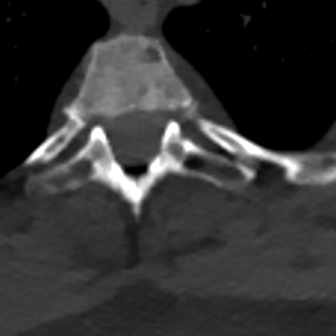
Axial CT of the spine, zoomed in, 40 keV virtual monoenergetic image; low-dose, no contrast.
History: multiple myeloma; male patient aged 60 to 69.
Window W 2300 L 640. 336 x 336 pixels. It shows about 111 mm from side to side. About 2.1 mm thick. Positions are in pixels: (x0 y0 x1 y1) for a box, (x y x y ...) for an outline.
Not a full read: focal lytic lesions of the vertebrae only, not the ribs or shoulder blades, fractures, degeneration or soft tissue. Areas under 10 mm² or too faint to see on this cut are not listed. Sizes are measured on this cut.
The slice lies in the thoracic spine.
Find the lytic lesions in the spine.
Lytic lesion, 6 x 4 mm, at (144 48 160 61).
Summary: one lytic lesion.